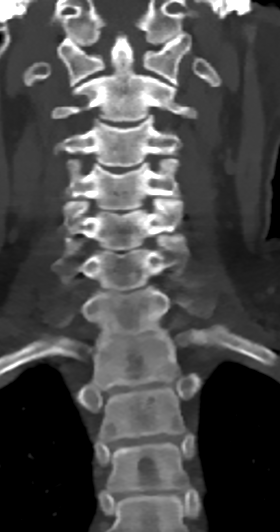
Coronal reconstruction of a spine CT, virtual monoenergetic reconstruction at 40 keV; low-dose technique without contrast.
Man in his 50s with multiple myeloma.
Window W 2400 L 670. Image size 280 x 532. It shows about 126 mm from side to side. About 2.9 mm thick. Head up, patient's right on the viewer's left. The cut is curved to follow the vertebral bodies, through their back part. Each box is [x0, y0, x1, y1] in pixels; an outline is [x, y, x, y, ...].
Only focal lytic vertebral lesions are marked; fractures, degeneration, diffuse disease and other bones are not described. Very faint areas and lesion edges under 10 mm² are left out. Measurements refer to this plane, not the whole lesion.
The image shows C1 to T4.
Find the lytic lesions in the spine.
10 by 8 mm osteolytic lesion, at [137, 457, 154, 477].